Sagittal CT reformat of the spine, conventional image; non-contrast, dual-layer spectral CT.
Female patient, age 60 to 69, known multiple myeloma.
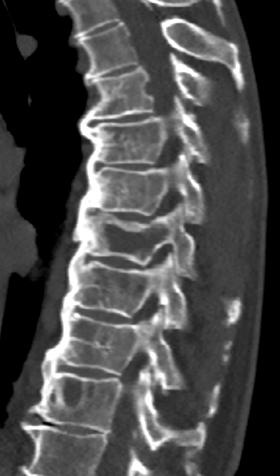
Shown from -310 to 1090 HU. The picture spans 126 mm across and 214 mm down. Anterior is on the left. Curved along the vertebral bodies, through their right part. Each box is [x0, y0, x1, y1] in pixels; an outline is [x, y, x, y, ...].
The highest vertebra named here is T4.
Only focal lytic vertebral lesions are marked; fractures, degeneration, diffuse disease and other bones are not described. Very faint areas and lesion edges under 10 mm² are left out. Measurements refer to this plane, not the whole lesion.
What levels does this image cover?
Levels shown: T4 to L1.
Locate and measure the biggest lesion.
2.7 x 1.4 cm lytic lesion, at [105, 224, 165, 254].
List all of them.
2.7 x 1.4 cm lytic lesion, at [105, 224, 165, 254].
1.0 x 0.7 cm lytic lesion, at [77, 321, 94, 340].
1.3 x 0.8 cm lytic lesion, at [65, 379, 81, 407].